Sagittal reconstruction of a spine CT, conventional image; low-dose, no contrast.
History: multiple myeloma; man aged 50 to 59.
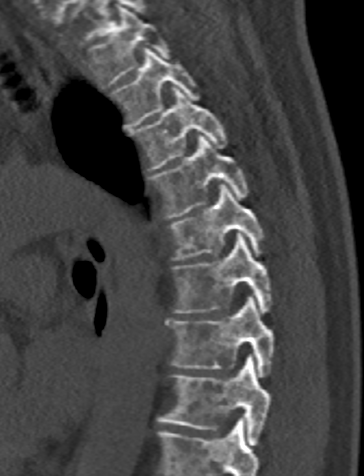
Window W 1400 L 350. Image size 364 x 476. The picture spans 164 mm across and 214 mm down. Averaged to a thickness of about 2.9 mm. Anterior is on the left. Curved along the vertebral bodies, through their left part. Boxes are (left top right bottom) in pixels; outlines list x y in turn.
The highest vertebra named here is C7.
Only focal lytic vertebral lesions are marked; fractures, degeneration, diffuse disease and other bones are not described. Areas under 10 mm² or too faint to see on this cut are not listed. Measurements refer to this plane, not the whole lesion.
Levels shown: C7 to T10.
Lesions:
Osteolytic lesion, 31 x 22 mm, in 2 parts (size of the first), outline (80 16 89 20 92 20 94 16 99 17 93 20 94 26 83 33 77 44 83 46 89 44 92 39 100 38 97 43 84 49 91 58 88 60 88 68 98 80 96 83 89 83 86 76 79 70 69 51 70 47 55 44 52 37 63 36 69 30 73 20) and (42 6 55 9). 5 x 4 mm osteolytic lesion, at (149 32 157 43). Osteolytic lesion, 4 x 3 mm, at (147 93 154 100). 9 x 6 mm osteolytic lesion, in 2 parts (size of the first), (161 121 179 135) and (154 137 168 156). 5 x 3 mm osteolytic lesion, in 2 parts (size of the first), (171 173 181 180) and (188 173 195 181). 8 x 5 mm osteolytic lesion, at (189 189 203 202). 5 x 4 mm osteolytic lesion, at (184 226 194 236). 5 x 3 mm osteolytic lesion, at (195 242 204 248). Osteolytic lesion, 18 x 9 mm, outline (200 270 204 270 205 274 212 278 214 282 207 291 208 294 214 296 214 298 209 301 209 308 193 308 194 300 208 301 210 299 200 293 203 286 203 282 197 279). 7 x 5 mm osteolytic lesion, at (197 327 209 339). 5 x 4 mm osteolytic lesion, at (219 358 229 367). 10 x 5 mm osteolytic lesion, in 2 parts (size of the first), (188 401 210 412) and (204 382 222 393). Osteolytic lesion, 8 x 5 mm, at (176 439 190 450). Osteolytic lesion, partly shown, in 2 parts, (201 462 218 475) and (195 444 205 456).
Total: 14 osteolytic lesions.